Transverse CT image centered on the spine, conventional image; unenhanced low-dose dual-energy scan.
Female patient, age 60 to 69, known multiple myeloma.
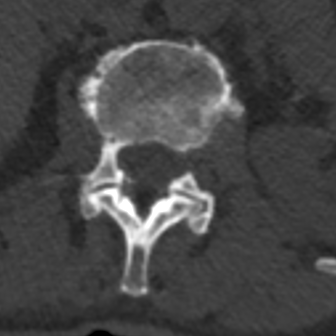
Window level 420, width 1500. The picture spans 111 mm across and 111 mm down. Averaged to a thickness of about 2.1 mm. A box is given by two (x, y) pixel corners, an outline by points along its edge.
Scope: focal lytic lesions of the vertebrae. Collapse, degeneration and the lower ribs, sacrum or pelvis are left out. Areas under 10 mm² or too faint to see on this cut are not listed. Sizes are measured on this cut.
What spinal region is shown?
Lumbar spine.
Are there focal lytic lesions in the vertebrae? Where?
No lytic lesion is recorded on this cut.